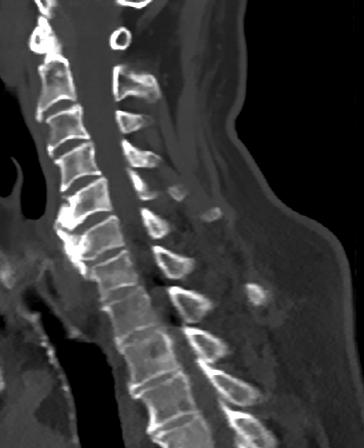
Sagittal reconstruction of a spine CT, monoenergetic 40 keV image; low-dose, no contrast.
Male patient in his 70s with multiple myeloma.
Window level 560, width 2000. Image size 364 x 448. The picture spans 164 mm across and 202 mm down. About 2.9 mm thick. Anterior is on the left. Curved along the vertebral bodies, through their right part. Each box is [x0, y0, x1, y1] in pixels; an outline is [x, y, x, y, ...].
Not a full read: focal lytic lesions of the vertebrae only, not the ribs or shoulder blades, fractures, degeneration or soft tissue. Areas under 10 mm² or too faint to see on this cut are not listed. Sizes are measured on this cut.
The image shows C1 to T4.
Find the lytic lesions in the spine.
7 x 2 mm focal lytic lesion, at [47, 69, 52, 83]. 6 x 4 mm focal lytic lesion, at [82, 198, 93, 209]. Focal lytic lesion, 7 x 6 mm, at [149, 343, 164, 357]. 6 x 4 mm focal lytic lesion, at [179, 399, 189, 411].
In all, four focal lytic lesions on this image.